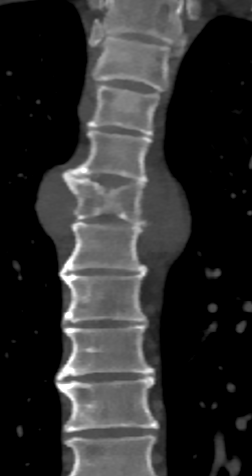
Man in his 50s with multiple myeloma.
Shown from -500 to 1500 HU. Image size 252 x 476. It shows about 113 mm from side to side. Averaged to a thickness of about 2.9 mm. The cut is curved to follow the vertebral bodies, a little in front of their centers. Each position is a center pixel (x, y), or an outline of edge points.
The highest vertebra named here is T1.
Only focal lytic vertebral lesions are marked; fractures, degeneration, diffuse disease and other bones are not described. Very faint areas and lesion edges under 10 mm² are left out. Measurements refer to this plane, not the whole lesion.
Coronal reconstruction of a spine CT, virtual monoenergetic reconstruction at 40 keV; low-dose, no contrast.
Vertebrae in view: T1 to T10.
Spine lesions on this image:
| Label | Size on this cut | Position |
|---|---|---|
| lytic lesion | 8 x 4 mm | center (163, 12) |
| lytic lesion | 7 x 5 mm | center (156, 76) |
| lytic lesion | 6 x 4 mm | center (106, 96) |
| lytic lesion | 5 x 4 mm | center (92, 449) |